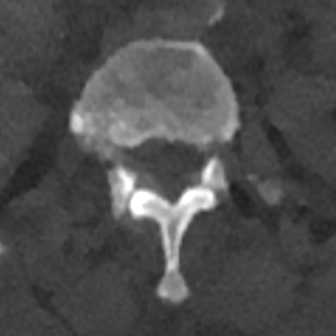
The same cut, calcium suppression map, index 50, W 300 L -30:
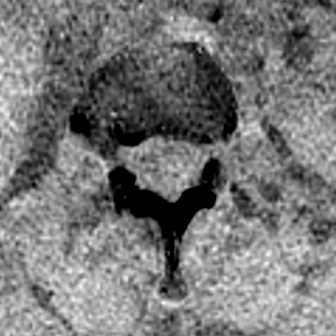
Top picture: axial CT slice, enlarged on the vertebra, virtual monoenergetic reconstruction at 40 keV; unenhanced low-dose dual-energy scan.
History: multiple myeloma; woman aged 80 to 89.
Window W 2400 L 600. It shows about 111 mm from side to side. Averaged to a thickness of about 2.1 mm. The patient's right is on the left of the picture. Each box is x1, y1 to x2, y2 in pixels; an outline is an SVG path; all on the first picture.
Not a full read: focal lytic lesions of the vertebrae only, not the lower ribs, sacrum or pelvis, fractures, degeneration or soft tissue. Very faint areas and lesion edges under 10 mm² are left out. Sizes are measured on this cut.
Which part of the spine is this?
Region: lumbar spine.
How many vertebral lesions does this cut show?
No lytic lesion was outlined on this cut.